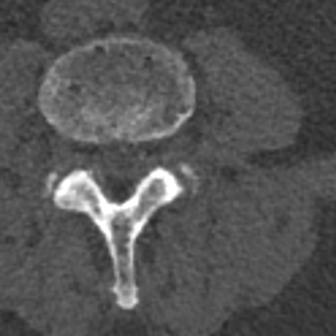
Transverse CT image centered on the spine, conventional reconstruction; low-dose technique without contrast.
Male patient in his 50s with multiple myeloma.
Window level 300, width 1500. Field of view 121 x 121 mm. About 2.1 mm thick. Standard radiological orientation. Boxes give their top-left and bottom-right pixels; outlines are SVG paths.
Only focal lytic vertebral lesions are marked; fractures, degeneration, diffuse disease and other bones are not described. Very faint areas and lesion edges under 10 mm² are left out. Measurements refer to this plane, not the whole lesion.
The slice lies in the lumbar spine.
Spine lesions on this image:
10 mm lytic lesion, outline M167 103L188 107L184 112L178 113L171 124H167L163 120V112Z; attenuation near 60 HU.